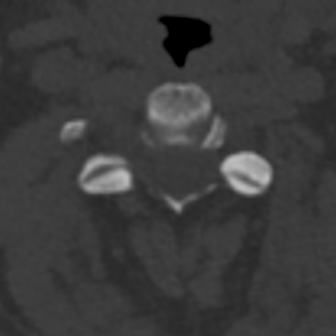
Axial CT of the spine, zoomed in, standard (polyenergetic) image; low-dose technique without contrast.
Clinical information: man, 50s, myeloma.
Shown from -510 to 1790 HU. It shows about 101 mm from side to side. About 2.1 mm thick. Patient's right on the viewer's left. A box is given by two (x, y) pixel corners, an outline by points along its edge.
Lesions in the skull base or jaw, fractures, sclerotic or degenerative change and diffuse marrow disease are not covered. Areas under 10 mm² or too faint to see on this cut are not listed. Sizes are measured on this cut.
Levels in the slice: C2 and C3.
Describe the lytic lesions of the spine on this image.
No lytic lesion is recorded on this cut.